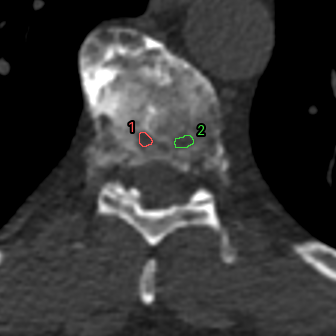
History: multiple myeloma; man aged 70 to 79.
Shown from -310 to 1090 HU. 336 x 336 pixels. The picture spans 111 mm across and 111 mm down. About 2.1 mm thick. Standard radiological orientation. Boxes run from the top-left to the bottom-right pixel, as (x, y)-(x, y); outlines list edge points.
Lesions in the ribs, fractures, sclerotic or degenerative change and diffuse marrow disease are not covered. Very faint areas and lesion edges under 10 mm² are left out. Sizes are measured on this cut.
Transverse CT image centered on the spine, conventional reconstruction; unenhanced low-dose dual-energy scan.
Thoracic spine.
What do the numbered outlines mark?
1. Focal lytic lesion, 5 x 3 mm, at (140, 133)-(151, 145).
2. Focal lytic lesion, 6 x 3 mm, at (175, 136)-(192, 146).